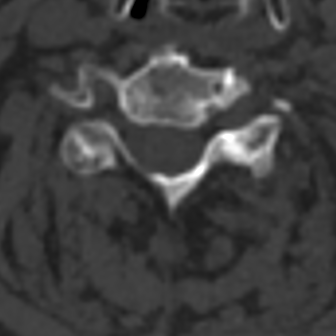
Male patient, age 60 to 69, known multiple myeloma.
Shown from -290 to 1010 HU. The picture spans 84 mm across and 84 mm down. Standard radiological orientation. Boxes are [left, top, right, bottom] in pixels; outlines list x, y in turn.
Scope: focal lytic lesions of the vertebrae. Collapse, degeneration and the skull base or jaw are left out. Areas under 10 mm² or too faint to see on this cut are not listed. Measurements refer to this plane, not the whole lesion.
Spine CT, axial close-up, standard (polyenergetic) image; low-dose, no contrast.
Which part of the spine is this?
Cervical spine.
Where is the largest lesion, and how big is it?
Osteolytic lesion, 10 by 7 mm, outline [156, 68, 169, 68, 173, 76, 182, 73, 186, 78, 174, 85, 170, 76, 168, 92, 155, 94, 149, 83, 149, 75].